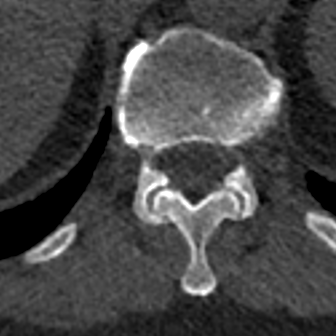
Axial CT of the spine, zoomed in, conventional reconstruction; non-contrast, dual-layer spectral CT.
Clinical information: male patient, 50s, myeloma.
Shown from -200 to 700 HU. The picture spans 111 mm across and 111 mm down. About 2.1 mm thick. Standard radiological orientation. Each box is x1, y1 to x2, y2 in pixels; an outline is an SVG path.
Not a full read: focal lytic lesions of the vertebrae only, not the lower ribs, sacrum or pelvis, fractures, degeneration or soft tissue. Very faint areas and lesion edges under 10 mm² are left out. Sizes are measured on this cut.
Thoracic and lumbar spine.
Vertebra: x1=117 y1=28 x2=281 y2=222.
Lesions:
No focal lytic lesion is marked on this image.